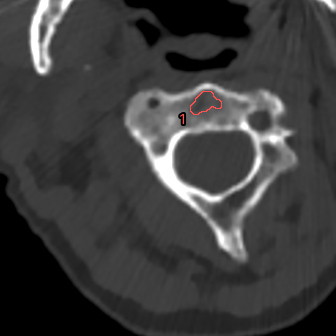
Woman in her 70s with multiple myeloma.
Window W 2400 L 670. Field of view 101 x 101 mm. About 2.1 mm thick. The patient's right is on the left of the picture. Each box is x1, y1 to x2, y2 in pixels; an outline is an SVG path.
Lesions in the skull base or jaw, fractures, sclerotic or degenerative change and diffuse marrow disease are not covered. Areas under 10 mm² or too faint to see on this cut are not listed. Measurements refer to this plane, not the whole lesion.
Transverse CT image centered on the spine, 40 keV virtual monoenergetic image; non-contrast, dual-layer spectral CT.
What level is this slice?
Level: C2.
C2 lies at x1=125 y1=84 x2=297 y2=259.
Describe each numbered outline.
1. Focal lytic lesion, 0.9 x 0.6 cm, at x1=191 y1=92 x2=220 y2=113.